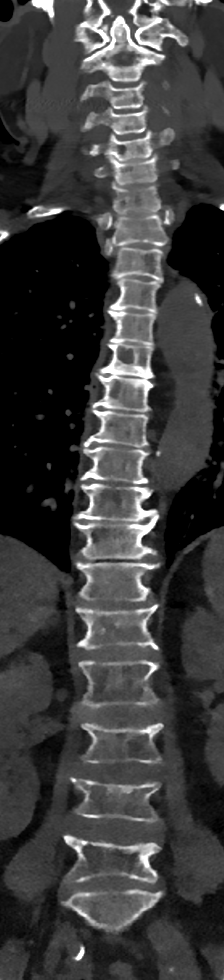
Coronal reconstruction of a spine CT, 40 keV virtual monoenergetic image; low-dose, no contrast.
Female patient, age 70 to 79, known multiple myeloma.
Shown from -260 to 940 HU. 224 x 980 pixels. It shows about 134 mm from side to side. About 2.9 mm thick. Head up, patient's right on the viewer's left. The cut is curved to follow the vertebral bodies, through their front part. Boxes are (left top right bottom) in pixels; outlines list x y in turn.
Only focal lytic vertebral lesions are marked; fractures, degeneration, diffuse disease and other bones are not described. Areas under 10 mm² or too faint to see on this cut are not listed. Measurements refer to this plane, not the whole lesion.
The image shows C1 to L5.
Lesions:
Focal lytic lesion, 1.8 x 0.9 cm, at (112 51 140 65).
Focal lytic lesion, 0.6 x 0.3 cm, at (112 91 121 95).
Focal lytic lesion, 0.6 x 0.5 cm, at (116 145 126 153).
Focal lytic lesion, 0.7 x 0.3 cm, at (121 167 132 171).
Focal lytic lesion, 1.1 x 0.5 cm, at (146 255 154 272).
Focal lytic lesion, 1.0 x 0.4 cm, at (140 291 147 306).
Focal lytic lesion, 1.1 x 0.9 cm, seen as 2 separate areas, of which the first was measured, (117 348 132 363) and (138 354 145 365).
Focal lytic lesion, 1.1 x 0.6 cm, at (109 382 120 398).
Focal lytic lesion, 0.7 x 0.3 cm, at (108 422 119 428).
Focal lytic lesion, 1.6 x 0.9 cm, at (97 494 121 508).
Focal lytic lesion, 1.2 x 0.8 cm, at (91 528 108 543).
Focal lytic lesion, 1.1 x 0.6 cm, at (95 678 105 694).
Focal lytic lesion, 0.6 x 0.3 cm, at (116 734 126 738).
Focal lytic lesion, 1.7 x 1.1 cm, at (128 735 147 757).
Focal lytic lesion, 1.2 x 0.8 cm, at (82 845 100 861).